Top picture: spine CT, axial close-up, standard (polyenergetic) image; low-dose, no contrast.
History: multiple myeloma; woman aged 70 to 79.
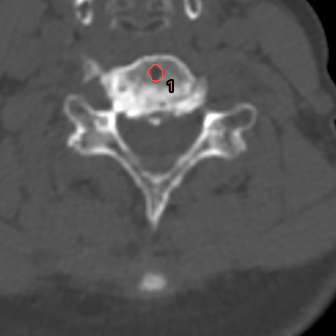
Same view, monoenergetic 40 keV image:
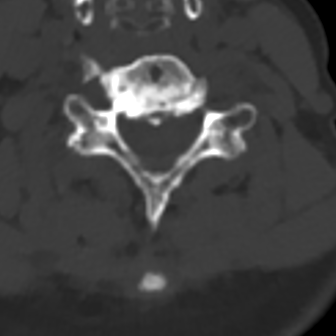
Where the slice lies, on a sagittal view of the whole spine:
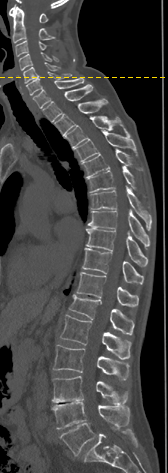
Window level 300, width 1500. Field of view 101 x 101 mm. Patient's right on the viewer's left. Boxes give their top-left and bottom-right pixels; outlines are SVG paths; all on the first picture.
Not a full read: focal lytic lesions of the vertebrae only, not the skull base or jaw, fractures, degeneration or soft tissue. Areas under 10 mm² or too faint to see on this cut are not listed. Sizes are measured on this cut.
The slice cuts parts of C5, C6 and C7.
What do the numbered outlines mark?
1. 5 by 4 mm osteolytic lesion, at x1=149 y1=65 x2=161 y2=80.